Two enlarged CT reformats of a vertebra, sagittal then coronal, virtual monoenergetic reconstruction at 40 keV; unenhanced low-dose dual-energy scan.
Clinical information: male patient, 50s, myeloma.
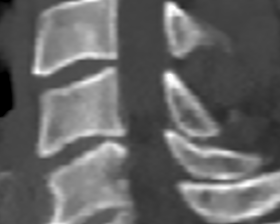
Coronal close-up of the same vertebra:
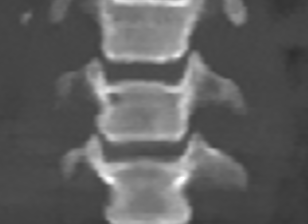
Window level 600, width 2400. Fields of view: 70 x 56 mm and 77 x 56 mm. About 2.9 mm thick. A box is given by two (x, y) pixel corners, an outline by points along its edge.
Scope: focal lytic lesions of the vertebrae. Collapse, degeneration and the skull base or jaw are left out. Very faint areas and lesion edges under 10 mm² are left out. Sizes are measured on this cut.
The pictures show the cervical spine.
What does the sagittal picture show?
No lytic lesion was outlined on this cut.
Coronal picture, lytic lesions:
No lytic lesion was outlined on this cut.